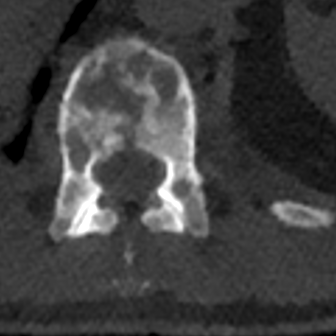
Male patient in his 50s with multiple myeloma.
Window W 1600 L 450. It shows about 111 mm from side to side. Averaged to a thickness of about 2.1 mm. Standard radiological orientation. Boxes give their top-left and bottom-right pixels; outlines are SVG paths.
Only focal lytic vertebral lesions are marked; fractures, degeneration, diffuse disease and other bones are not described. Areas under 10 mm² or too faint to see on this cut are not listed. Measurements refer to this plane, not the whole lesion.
Axial CT slice, enlarged on the vertebra, 40 keV virtual monoenergetic image; low-dose, no contrast.
Thoracic and lumbar spine.
The vertebra's cross-section is at x1=49 y1=39 x2=207 y2=239.
Lesions:
16 x 8 mm osteolytic lesion, at x1=66 y1=127 x2=90 y2=171. 25 x 17 mm osteolytic lesion, in 2 parts (size of the first), outline M107 61L113 64L118 72V88L121 91L129 89L146 97L139 122H134L131 114L116 110L111 100L105 105H95L91 108L75 100L74 93L83 70L86 68L87 76L94 81L102 76L100 70Z and outline M144 51L153 58L155 68L160 61L165 67H170L176 76L174 95L167 105L161 104V97L150 82L149 75L152 71L150 66L146 68V75H142L139 79L127 70V60Z. Osteolytic lesion, 6 x 5 mm, at x1=173 y1=179 x2=188 y2=197.
In all, three osteolytic lesions on this image. The largest measures 25 x 17 mm.